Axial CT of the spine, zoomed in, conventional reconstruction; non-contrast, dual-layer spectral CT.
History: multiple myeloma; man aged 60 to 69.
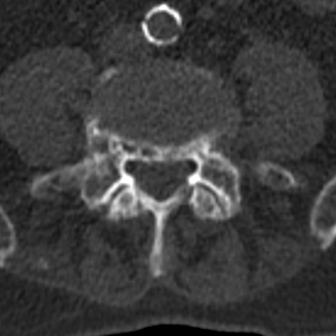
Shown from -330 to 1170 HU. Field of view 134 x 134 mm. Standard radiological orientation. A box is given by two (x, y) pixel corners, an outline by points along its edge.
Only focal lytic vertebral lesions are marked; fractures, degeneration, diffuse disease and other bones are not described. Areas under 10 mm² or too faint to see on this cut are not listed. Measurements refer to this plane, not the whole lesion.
Region: lumbar spine.
Vertebra: (30, 122)-(298, 255).
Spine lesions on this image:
No lytic lesion was outlined on this cut.